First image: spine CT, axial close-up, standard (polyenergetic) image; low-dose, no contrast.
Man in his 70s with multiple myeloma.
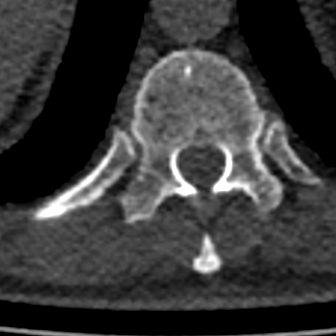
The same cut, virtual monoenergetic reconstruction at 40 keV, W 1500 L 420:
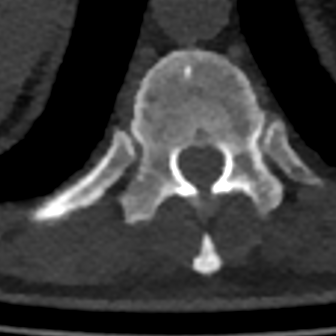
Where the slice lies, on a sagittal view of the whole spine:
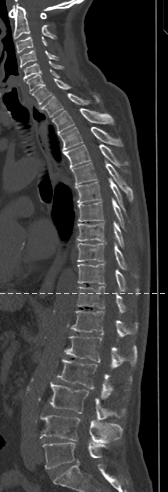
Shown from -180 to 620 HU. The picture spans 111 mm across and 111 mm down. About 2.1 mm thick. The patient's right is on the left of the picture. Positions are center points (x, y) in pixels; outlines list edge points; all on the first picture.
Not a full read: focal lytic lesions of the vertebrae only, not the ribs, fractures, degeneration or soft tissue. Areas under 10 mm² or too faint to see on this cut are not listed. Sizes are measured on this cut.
Levels in the slice: T10 and T11.
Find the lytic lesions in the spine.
No lytic lesion was outlined on this cut.